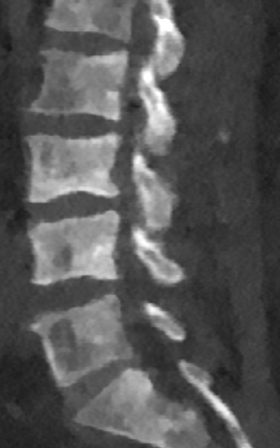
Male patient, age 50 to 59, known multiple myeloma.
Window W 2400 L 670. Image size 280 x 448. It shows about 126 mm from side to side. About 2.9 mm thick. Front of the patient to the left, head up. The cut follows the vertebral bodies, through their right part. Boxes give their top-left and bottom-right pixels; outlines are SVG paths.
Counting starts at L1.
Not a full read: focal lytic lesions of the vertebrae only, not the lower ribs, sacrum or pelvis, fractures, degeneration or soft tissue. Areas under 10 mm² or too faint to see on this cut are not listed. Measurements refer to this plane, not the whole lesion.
Sagittal CT reformat of the spine, monoenergetic 40 keV image; non-contrast, dual-layer spectral CT.
Levels shown: L1 to L5.
Levels:
L1: x1=47 y1=0 x2=184 y2=74
L2: x1=31 y1=50 x2=176 y2=152
L3: x1=26 y1=133 x2=174 y2=228
L4: x1=29 y1=210 x2=182 y2=286
L5: x1=31 y1=294 x2=184 y2=386
Findings:
0.9 x 0.5 cm lytic lesion, at x1=40 y1=149 x2=51 y2=168.
1.1 x 0.5 cm lytic lesion, at x1=61 y1=247 x2=71 y2=270.
2.3 x 1.2 cm lytic lesion, outline M61 321L71 322L70 328L74 334V342L78 352L76 359L80 363L82 359H87L80 363L75 370H67L66 363L61 360L64 353L71 350L68 344L65 343L61 346H55L49 338L52 326Z.